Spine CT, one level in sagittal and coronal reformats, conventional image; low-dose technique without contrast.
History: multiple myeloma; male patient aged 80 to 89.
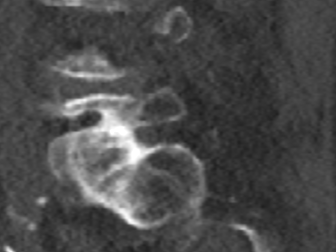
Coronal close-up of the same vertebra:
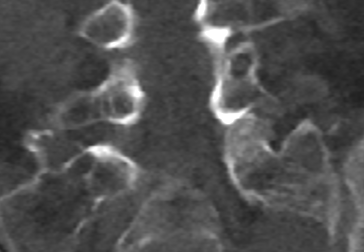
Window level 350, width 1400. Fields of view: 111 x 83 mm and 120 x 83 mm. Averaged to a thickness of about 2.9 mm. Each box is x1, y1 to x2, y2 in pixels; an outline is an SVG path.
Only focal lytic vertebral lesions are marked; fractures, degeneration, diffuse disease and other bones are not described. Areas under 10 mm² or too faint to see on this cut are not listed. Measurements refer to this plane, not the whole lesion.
Region: lumbar spine.
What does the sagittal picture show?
Focal lytic lesion, 8 mm, at x1=149 y1=100 x2=171 y2=114.
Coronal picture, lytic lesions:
Focal lytic lesion, 5 mm, at x1=74 y1=104 x2=88 y2=118.
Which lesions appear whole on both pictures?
Sagittal x1=149 y1=100 x2=171 y2=114 matches coronal x1=74 y1=104 x2=88 y2=118; AP 7 mm, transverse 5 mm, craniocaudal 5 mm.